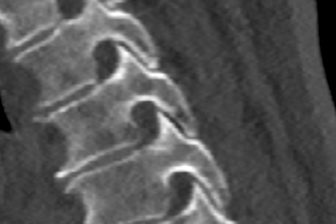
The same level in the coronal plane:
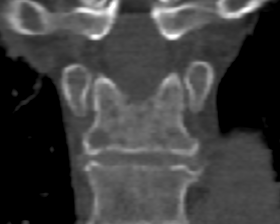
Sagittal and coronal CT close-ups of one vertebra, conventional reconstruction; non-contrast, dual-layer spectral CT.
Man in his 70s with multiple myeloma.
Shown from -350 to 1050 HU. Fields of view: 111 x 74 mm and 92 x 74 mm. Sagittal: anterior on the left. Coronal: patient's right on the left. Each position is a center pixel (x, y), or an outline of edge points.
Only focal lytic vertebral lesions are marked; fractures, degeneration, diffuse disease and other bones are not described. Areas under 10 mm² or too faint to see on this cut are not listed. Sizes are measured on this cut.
The pictures show the thoracic spine.
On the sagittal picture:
7 x 6 mm lytic lesion, at center (105, 139).
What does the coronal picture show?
7 x 6 mm lytic lesion, at center (98, 137). 10 x 8 mm lytic lesion, at center (123, 204); mean about 80 HU.
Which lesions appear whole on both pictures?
The lesion at center (105, 139) (sagittal) is the one at center (98, 137) (coronal): 7 mm front to back, 6 mm side to side, 6 mm tall.